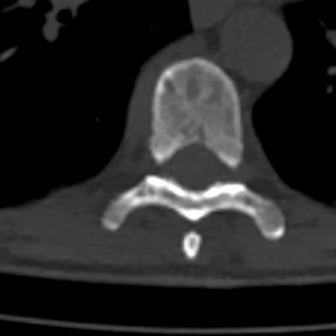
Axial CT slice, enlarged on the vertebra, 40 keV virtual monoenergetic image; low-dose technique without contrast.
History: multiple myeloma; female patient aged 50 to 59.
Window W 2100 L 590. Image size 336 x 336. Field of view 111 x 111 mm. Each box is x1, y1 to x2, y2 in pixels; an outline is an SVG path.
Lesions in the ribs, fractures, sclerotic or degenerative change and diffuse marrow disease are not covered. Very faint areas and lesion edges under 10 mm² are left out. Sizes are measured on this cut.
Region: thoracic spine.
The slice cuts parts of T8 and T9.
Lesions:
6 x 4 mm osteolytic lesion, at x1=187 y1=78 x2=198 y2=95.